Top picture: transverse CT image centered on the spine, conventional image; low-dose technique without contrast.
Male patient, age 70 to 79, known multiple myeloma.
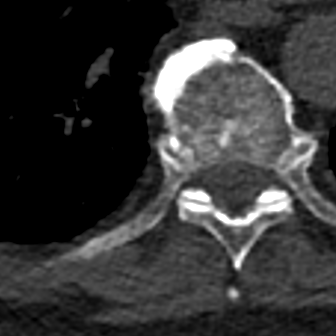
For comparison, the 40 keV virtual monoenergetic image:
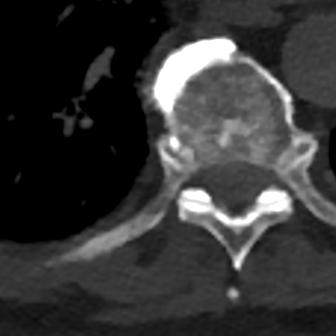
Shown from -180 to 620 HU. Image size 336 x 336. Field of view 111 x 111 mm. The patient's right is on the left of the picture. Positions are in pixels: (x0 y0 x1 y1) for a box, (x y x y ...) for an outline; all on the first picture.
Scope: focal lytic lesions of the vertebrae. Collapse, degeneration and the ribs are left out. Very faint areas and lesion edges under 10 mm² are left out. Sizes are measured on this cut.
Region: thoracic spine.
Vertebra: (152 45 302 266).
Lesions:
23 mm focal lytic lesion, outline (263 84 275 90 279 109 287 126 286 148 277 147 277 125 271 115 270 102 262 99).